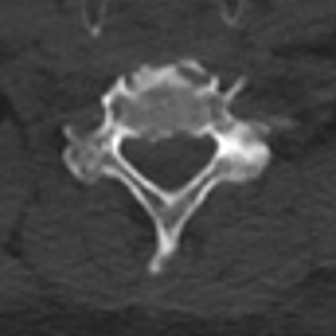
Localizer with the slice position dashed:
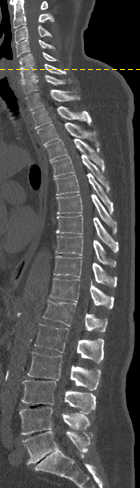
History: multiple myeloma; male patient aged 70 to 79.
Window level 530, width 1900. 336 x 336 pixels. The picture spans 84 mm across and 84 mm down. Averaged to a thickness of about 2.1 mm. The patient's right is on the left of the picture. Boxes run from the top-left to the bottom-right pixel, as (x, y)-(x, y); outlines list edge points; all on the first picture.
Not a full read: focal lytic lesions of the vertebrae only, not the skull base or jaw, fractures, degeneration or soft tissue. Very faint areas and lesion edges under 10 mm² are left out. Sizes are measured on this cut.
Top picture: axial CT of the spine, zoomed in, conventional reconstruction; unenhanced low-dose dual-energy scan.
The slice cuts parts of C5 and C6.
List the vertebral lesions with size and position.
No lytic lesion was outlined on this cut.